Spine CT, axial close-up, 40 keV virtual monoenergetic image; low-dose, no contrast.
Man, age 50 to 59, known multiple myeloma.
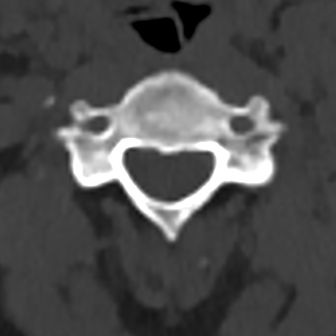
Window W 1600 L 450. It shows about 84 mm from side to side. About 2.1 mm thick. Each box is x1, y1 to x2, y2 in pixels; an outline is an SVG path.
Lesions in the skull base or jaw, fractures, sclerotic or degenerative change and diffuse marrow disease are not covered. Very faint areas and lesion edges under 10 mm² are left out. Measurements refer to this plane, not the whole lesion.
Cervical spine.
This is C3.
Vertebra: x1=58 y1=73 x2=283 y2=240.
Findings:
No lytic lesion is recorded on this cut.